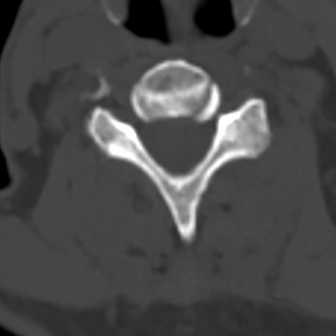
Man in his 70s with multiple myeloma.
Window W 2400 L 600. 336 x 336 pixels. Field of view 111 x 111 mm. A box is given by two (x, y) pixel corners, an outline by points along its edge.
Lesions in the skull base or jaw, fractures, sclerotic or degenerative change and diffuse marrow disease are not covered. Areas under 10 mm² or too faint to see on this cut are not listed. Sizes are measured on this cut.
Transverse CT image centered on the spine, monoenergetic 40 keV image; non-contrast, dual-layer spectral CT.
The slice lies in the cervical spine.
Levels in the slice: C5 and C6.
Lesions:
No focal lytic lesion is marked on this image.